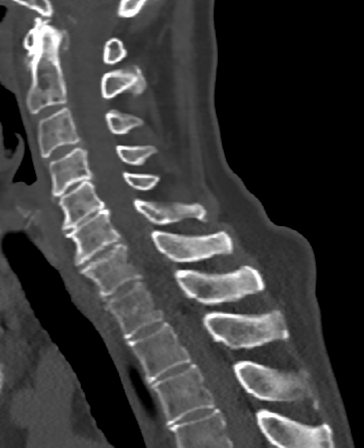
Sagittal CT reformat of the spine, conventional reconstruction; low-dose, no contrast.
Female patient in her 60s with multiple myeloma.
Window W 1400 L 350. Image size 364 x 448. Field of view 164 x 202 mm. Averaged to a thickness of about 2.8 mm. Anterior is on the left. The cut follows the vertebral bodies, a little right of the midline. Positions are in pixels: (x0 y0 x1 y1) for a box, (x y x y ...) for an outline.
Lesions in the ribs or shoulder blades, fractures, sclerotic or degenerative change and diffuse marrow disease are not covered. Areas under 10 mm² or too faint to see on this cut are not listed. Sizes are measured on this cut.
Levels shown: C1 to T4.
Vertebrae:
C1: (23 18 126 64)
C2: (27 23 144 114)
C3: (38 108 142 156)
C4: (50 146 155 195)
C5: (58 173 159 229)
C6: (66 199 205 265)
C7: (81 230 232 297)
T1: (106 266 263 338)
T2: (129 313 288 381)
T3: (152 362 290 424)
T4: (171 409 334 447)
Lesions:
[{"label": "lytic lesion", "size": "0.9 x 0.4 cm", "location": "(39 70 47 88)"},
{"label": "lytic lesion", "size": "0.5 x 0.3 cm", "location": "(168 402 175 412)"}]